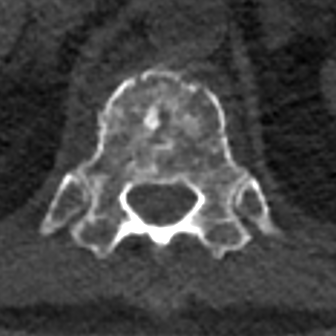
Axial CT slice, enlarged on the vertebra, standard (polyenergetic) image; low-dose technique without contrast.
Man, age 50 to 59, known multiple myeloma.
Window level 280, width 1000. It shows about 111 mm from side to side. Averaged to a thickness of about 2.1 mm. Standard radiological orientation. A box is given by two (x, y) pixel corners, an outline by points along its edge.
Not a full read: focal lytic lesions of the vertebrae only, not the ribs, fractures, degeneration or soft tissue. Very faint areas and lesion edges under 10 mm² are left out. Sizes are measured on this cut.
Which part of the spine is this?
The slice lies in the thoracic spine.
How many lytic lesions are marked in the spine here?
Two focal osteolytic lesions.
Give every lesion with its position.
Focal osteolytic lesion, 20 mm, seen as 3 separate areas, of which the first was measured, (86, 132)-(131, 189), (123, 106)-(140, 124) and (100, 196)-(114, 206); attenuation near 130 HU.
Focal osteolytic lesion, 27 mm, outline (200, 89) (203, 90) (206, 101) (216, 108) (218, 125) (207, 140) (202, 140) (196, 145) (208, 155) (223, 153) (223, 162) (217, 168) (213, 168) (205, 157) (183, 160) (178, 152) (178, 143) (183, 135) (190, 135) (194, 138) (201, 136) (204, 119) (199, 114) (190, 113) (187, 107) (188, 100); attenuation near 100 HU.